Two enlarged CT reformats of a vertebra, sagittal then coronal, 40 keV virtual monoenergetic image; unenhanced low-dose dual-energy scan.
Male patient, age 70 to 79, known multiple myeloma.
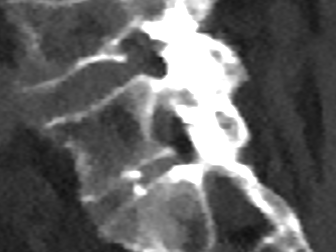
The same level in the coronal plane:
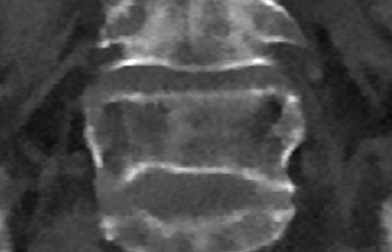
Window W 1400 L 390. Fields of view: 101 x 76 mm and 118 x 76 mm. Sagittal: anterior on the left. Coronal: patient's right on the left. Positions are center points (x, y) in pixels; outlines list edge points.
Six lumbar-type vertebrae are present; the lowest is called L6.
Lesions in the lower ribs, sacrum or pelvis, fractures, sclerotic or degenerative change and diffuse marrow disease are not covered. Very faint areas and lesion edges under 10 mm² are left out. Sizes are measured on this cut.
Region: lumbar spine.
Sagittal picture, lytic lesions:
13 x 10 mm focal osteolytic lesion, outline (81, 12) (89, 13) (105, 30) (98, 44) (78, 44) (68, 49) (66, 46) (74, 40) (69, 35) (69, 30) (81, 23) (78, 18).
12 x 8 mm focal osteolytic lesion, at center (119, 124).
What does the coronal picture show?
Partly shown focal osteolytic lesion, at center (137, 11).
13 x 7 mm focal osteolytic lesion, at center (194, 53).
6 x 5 mm focal osteolytic lesion, at center (113, 110).
15 x 12 mm focal osteolytic lesion, outline (271, 97) (280, 104) (281, 114) (265, 136) (279, 138) (280, 142) (255, 142) (246, 127) (239, 123) (254, 119) (254, 114).
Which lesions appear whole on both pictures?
The lesion at center (119, 124) (sagittal) is the one at center (260, 120) (coronal): 11 mm front to back, 13 mm side to side, 14 mm tall.